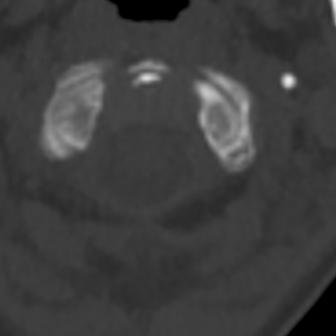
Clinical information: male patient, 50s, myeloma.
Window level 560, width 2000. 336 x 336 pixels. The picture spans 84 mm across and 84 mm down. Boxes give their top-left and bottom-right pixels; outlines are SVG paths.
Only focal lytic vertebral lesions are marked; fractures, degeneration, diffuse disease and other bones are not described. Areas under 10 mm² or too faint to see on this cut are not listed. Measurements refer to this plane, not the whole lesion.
Spine CT, axial close-up, standard (polyenergetic) image; low-dose technique without contrast.
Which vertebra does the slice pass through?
The slice passes through C1.
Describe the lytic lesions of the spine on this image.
No lytic lesion was outlined on this cut.